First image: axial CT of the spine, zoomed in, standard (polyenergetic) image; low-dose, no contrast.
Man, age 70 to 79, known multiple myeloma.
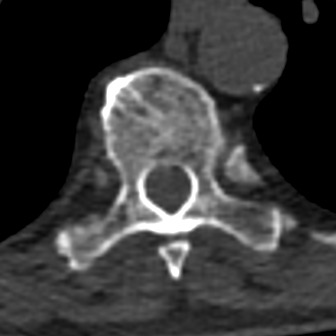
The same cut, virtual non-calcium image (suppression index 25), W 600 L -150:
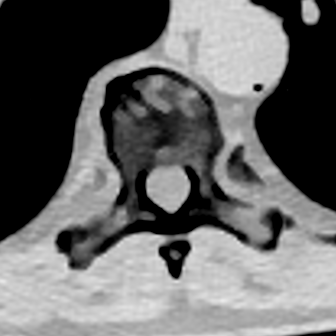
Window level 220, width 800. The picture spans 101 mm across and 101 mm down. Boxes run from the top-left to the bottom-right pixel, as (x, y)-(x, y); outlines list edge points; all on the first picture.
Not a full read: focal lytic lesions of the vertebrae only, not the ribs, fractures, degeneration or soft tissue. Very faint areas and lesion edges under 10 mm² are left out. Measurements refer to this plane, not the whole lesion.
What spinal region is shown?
Region: thoracic spine.
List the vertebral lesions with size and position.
Focal osteolytic lesion, 4 x 3 mm, at (150, 78)-(161, 90).